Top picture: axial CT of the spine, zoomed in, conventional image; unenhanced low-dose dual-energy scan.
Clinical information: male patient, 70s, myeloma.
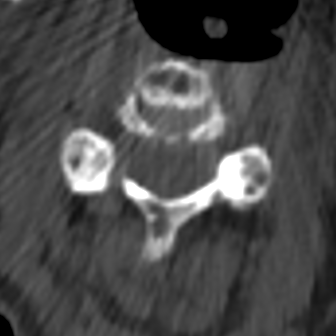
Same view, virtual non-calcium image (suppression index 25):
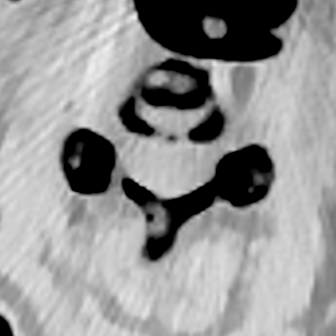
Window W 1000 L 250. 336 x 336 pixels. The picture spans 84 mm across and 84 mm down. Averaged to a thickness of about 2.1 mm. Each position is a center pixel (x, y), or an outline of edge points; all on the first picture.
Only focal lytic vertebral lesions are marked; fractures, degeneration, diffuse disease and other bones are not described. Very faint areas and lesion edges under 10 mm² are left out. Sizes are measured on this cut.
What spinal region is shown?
The slice lies in the cervical spine.
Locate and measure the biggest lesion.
- 5 mm focal lytic lesion, at center (180, 83).